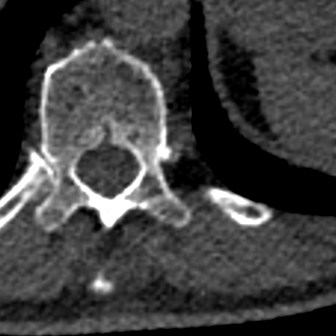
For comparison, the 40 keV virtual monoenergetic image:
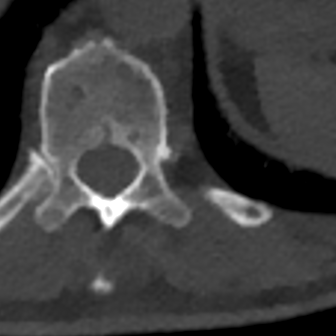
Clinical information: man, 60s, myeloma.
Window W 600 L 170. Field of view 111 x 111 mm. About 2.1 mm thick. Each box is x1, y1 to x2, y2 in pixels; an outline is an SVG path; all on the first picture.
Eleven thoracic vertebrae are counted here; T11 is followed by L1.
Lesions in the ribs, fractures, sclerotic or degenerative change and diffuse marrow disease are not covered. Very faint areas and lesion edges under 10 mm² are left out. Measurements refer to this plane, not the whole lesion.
First image: axial CT slice, enlarged on the vertebra, conventional image; low-dose, no contrast.
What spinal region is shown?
Region: thoracic spine.
Level: T11.
T11 lies at x1=36 y1=38 x2=191 y2=229.
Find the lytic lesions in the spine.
Lytic lesion, 5 mm, at x1=72 y1=85 x2=82 y2=99.
Lytic lesion, 6 mm, at x1=116 y1=64 x2=132 y2=81.